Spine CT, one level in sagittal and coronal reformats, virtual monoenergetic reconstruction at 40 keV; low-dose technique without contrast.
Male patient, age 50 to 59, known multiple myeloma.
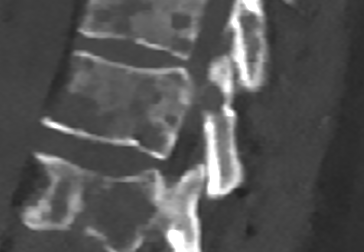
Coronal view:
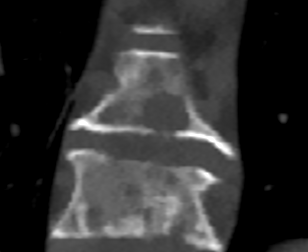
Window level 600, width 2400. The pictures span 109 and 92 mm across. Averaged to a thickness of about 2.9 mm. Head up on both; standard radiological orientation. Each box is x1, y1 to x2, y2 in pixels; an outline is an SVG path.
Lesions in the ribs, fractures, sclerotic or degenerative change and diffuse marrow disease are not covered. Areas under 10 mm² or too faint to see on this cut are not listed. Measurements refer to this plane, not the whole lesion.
The pictures show the thoracic spine.
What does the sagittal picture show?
Focal lytic lesion, partly visible, outline M123 0H146L149 5L146 9L131 15L128 19V30L118 33L110 21L97 20V11L117 6Z. Focal lytic lesion, 6 x 5 mm, seen as 2 separate areas, of which the first was measured, x1=172 y1=12 x2=189 y2=28 and x1=172 y1=38 x2=188 y2=51. 18 x 10 mm focal lytic lesion, at x1=54 y1=94 x2=113 y2=135. 9 x 6 mm focal lytic lesion, seen as 3 separate areas, of which the first was measured, x1=133 y1=124 x2=161 y2=147, x1=129 y1=98 x2=146 y2=115 and x1=143 y1=79 x2=159 y2=103. 12 x 5 mm focal lytic lesion, at x1=50 y1=182 x2=67 y2=220. Focal lytic lesion, 24 x 20 mm, outline M97 178L101 181L92 190L93 194L110 189L115 182H128L151 205L145 219L147 224L136 226L131 236L118 247L112 246L97 227L73 224L84 211L81 198L84 183Z.
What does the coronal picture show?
Focal lytic lesion, 16 x 12 mm, seen as 2 separate areas, of which the first was measured, x1=137 y1=91 x2=188 y2=131 and x1=101 y1=106 x2=126 y2=123. Focal lytic lesion, 6 x 4 mm, at x1=88 y1=208 x2=102 y2=225. Focal lytic lesion, 6 x 3 mm, at x1=138 y1=207 x2=158 y2=217.
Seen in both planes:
Sagittal x1=50 y1=182 x2=67 y2=220 matches coronal x1=138 y1=207 x2=158 y2=217; AP 5 mm, transverse 6 mm, craniocaudal 12 mm.